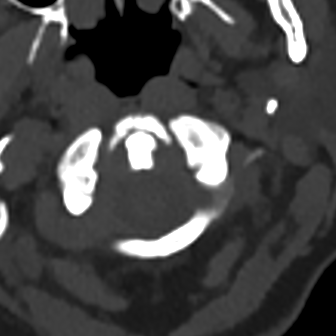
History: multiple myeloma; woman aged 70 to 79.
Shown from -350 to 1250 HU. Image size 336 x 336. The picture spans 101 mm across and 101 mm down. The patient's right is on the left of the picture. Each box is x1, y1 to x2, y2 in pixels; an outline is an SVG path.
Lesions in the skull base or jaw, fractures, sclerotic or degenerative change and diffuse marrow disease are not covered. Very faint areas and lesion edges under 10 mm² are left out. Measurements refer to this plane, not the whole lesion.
Axial CT slice, enlarged on the vertebra, virtual monoenergetic reconstruction at 40 keV; low-dose, no contrast.
The slice cuts parts of C1 and C2.
Findings:
No lytic lesion was outlined on this cut.